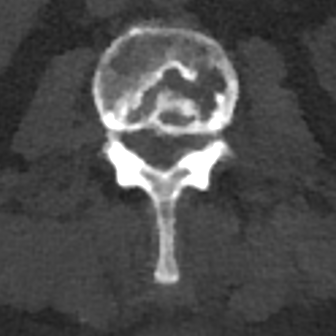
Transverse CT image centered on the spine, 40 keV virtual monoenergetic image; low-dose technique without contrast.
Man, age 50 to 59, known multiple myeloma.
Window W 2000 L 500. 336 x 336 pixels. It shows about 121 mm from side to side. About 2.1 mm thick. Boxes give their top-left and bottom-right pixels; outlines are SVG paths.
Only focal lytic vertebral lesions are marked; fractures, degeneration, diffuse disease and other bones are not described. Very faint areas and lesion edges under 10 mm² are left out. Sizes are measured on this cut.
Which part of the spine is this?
Region: lumbar spine.
This is L3.
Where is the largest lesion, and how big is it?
38 by 19 mm lytic lesion, outline M201 67L217 69L226 83L224 89L213 92L215 106L207 119L203 118L200 105L193 98L166 87L157 93L153 108L147 114L141 113L140 118L134 122L128 120V115L143 103L144 91L155 88L169 69H176L187 82L194 83Z.
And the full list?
- 38 by 19 mm lytic lesion, outline M201 67L217 69L226 83L224 89L213 92L215 106L207 119L203 118L200 105L193 98L166 87L157 93L153 108L147 114L141 113L140 118L134 122L128 120V115L143 103L144 91L155 88L169 69H176L187 82L194 83Z.
- 7 by 3 mm lytic lesion, at x1=154 y1=37 x2=171 y2=45.
- 9 by 5 mm lytic lesion, at x1=160 y1=112 x2=183 y2=125.